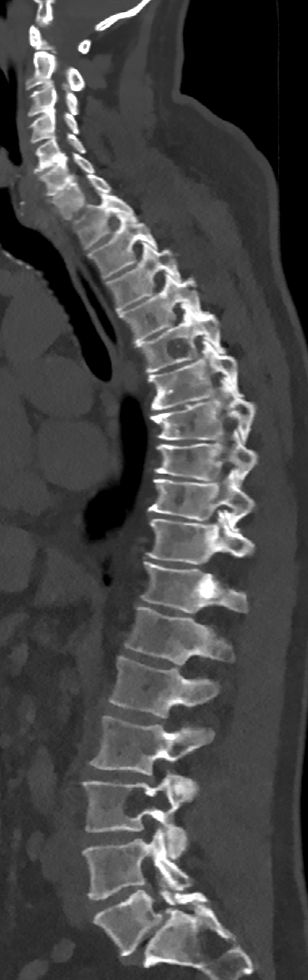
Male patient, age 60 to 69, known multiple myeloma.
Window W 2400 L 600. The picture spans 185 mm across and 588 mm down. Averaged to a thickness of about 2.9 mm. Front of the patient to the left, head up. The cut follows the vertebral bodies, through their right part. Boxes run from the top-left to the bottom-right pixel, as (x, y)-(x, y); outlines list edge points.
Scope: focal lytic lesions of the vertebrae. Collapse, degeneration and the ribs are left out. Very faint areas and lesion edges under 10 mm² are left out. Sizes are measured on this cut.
Spine CT, sagittal reformat, monoenergetic 40 keV image; non-contrast, dual-layer spectral CT.
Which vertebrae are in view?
Vertebrae in view: C1 to L5.
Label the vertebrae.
C1: (29, 26)-(89, 53)
C2: (27, 52)-(84, 90)
C3: (29, 84)-(78, 115)
C4: (30, 113)-(78, 141)
C5: (34, 135)-(86, 172)
C6: (39, 154)-(94, 195)
C7: (51, 175)-(110, 219)
T1: (73, 194)-(137, 248)
T2: (87, 214)-(156, 278)
T3: (106, 243)-(181, 310)
T4: (118, 275)-(205, 342)
T5: (137, 305)-(224, 372)
T6: (148, 342)-(242, 408)
T7: (151, 381)-(254, 441)
T8: (156, 431)-(257, 484)
T9: (149, 471)-(254, 531)
T10: (148, 512)-(253, 563)
T11: (141, 563)-(247, 613)
T12: (125, 607)-(234, 665)
L1: (109, 656)-(220, 717)
L2: (91, 717)-(214, 773)
L3: (82, 775)-(197, 858)
L4: (82, 829)-(192, 899)
L5: (94, 889)-(174, 955)
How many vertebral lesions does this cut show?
Six osteolytic lesions.
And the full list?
13 x 8 mm osteolytic lesion, at (138, 313)-(156, 325).
11 x 5 mm osteolytic lesion, at (153, 345)-(164, 360).
14 x 11 mm osteolytic lesion, at (167, 339)-(189, 357).
12 x 6 mm osteolytic lesion, at (175, 486)-(185, 504).
5 x 3 mm osteolytic lesion, at (142, 685)-(149, 690).
28 x 17 mm osteolytic lesion, outline (134, 789) (142, 789) (144, 795) (147, 797) (154, 797) (159, 792) (163, 793) (169, 804) (169, 808) (164, 810) (159, 809) (156, 806) (148, 806) (143, 808) (134, 817) (126, 815) (126, 798) (132, 794) (131, 791).